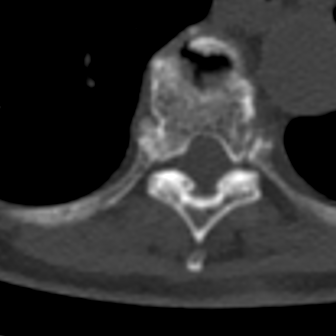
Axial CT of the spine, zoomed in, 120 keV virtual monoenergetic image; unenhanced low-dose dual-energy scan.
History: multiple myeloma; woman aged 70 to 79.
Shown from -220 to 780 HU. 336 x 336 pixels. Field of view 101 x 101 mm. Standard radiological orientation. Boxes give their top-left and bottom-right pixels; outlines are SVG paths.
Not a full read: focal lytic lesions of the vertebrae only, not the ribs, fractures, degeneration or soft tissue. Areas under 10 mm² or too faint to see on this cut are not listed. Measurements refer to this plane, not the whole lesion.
Region: thoracic spine.
Vertebra: x1=148 y1=57 x2=258 y2=240.
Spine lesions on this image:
No lytic lesion is recorded on this cut.